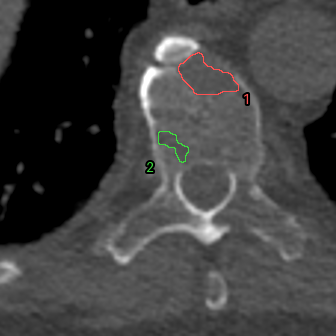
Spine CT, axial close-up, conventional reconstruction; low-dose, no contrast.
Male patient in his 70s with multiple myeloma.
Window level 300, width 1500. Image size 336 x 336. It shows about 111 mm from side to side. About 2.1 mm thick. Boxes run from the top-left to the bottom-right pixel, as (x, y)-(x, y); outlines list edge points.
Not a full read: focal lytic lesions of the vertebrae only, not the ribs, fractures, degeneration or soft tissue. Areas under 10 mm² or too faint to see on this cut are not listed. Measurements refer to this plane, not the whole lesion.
The slice lies in the thoracic spine.
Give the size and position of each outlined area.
1. Lytic lesion, 21 mm, at (179, 53)-(237, 93); mean about 50 HU.
2. Lytic lesion, 12 mm, outline (160, 132) (174, 135) (176, 142) (187, 148) (184, 160) (180, 160) (174, 146) (159, 142).